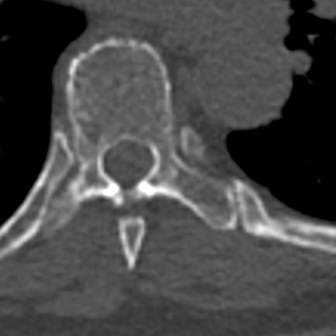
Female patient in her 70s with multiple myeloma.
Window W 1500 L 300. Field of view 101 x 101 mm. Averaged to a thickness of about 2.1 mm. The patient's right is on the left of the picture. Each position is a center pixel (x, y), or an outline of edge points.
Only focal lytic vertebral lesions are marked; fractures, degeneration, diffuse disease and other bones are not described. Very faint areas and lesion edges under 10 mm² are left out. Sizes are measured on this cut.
Spine CT, axial close-up, conventional image; low-dose, no contrast.
Region: thoracic spine.
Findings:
Focal lytic lesion, 6 mm, at center (92, 133).
Summary: one focal lytic lesion.